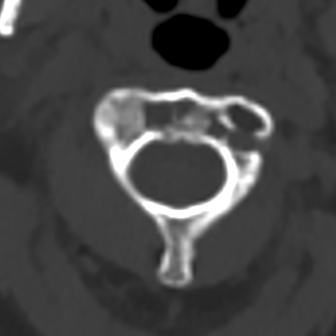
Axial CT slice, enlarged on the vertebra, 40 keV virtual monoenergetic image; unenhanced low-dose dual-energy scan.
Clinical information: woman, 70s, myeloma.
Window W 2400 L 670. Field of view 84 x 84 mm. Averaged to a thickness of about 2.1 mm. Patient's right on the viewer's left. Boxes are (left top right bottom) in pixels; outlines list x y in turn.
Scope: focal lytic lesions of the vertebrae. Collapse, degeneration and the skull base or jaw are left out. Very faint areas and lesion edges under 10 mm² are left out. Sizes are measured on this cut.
The slice passes through C2.
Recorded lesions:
13 x 6 mm osteolytic lesion, outline (162 101 190 101 194 107 186 115 162 127 146 126 146 106). 5 x 4 mm osteolytic lesion, at (208 118 226 135).
In all, two osteolytic lesions on this image. The largest measures 13 x 6 mm.